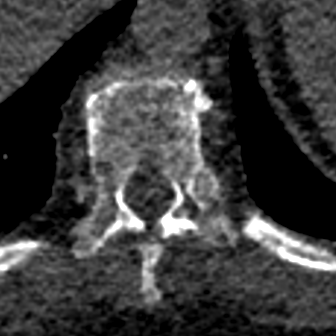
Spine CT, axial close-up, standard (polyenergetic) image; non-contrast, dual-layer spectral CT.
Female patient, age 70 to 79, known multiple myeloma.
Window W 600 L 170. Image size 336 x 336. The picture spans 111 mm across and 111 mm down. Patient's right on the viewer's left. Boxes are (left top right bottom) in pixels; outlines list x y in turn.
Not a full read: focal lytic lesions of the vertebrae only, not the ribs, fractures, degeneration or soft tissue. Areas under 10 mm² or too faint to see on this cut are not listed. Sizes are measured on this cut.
Thoracic spine.
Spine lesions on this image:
6 x 3 mm osteolytic lesion, at (184 198 197 216).